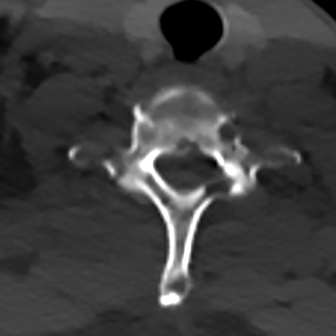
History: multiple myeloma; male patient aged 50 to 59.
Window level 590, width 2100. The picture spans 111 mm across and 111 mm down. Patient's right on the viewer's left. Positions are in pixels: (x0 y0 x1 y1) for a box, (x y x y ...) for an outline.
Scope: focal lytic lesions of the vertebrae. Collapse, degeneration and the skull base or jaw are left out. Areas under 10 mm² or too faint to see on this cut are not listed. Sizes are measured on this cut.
Transverse CT image centered on the spine, virtual monoenergetic reconstruction at 40 keV; unenhanced low-dose dual-energy scan.
Cervical spine.
The slice cuts parts of C6 and C7.
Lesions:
[{"label": "osteolytic lesion", "size": "9 x 5 mm", "location": "(179 139 203 156)"},
{"label": "osteolytic lesion", "size": "6 x 5 mm", "location": "(220 124 234 141)"}]